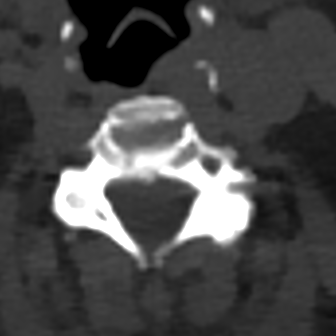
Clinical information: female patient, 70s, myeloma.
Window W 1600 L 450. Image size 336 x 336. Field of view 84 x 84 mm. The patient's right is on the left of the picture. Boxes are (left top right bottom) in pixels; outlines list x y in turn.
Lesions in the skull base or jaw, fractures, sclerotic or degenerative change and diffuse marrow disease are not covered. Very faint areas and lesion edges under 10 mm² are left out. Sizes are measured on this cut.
Axial CT of the spine, zoomed in, 40 keV virtual monoenergetic image; non-contrast, dual-layer spectral CT.
Cervical spine.
The vertebra's cross-section is at (53 123 254 255).
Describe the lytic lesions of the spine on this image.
No lytic lesion is recorded on this cut.